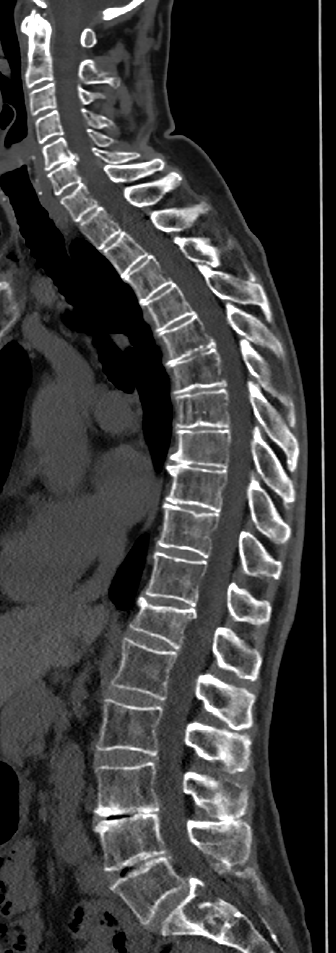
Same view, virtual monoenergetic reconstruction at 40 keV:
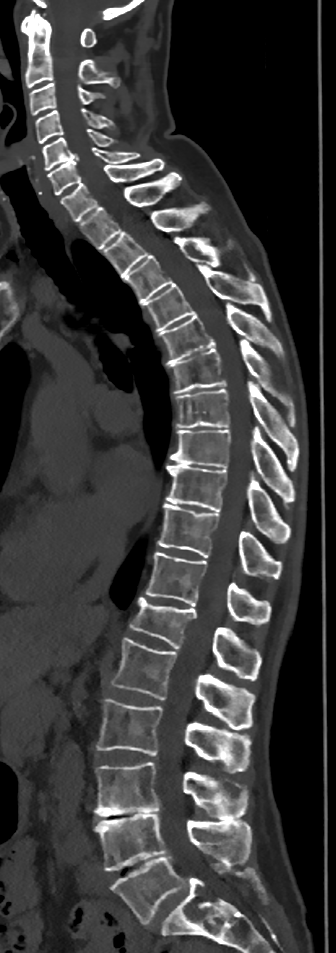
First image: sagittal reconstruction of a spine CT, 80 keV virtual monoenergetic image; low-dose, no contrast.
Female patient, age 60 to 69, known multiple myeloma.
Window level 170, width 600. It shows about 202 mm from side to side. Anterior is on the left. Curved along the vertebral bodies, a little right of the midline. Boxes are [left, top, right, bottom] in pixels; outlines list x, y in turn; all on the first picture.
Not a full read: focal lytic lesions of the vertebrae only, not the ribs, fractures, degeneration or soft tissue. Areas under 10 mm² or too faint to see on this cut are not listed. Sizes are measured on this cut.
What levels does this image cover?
The image shows C1 to L5.
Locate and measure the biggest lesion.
Focal lytic lesion, 23 by 9 mm, at [138, 766, 153, 803].
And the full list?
- Focal lytic lesion, 8 by 6 mm, at [32, 54, 41, 67].
- Focal lytic lesion, 6 by 3 mm, seen as 2 separate areas, of which the first was measured, [112, 247, 121, 253] and [127, 243, 134, 248].
- Focal lytic lesion, 16 by 6 mm, at [184, 246, 208, 259].
- Focal lytic lesion, 14 by 4 mm, at [153, 303, 165, 322].
- Focal lytic lesion, 13 by 5 mm, at [177, 344, 196, 354].
- Focal lytic lesion, 13 by 8 mm, at [189, 363, 201, 383].
- Focal lytic lesion, 15 by 7 mm, at [205, 357, 219, 379].
- Focal lytic lesion, 18 by 12 mm, seen as 2 separate areas, of which the first was measured, [191, 398, 210, 422] and [183, 400, 186, 423].
- Focal lytic lesion, 12 by 6 mm, seen as 2 separate areas, of which the first was measured, [182, 479, 191, 497] and [193, 488, 199, 494].
- Focal lytic lesion, 17 by 6 mm, at [174, 516, 184, 543].
- Focal lytic lesion, 9 by 6 mm, at [104, 734, 116, 744].
- Focal lytic lesion, 14 by 10 mm, at [109, 712, 129, 728].
- Focal lytic lesion, 12 by 6 mm, at [202, 740, 217, 753].
- Focal lytic lesion, 23 by 9 mm, at [138, 766, 153, 803].
- Focal lytic lesion, 16 by 9 mm, at [144, 826, 158, 850].